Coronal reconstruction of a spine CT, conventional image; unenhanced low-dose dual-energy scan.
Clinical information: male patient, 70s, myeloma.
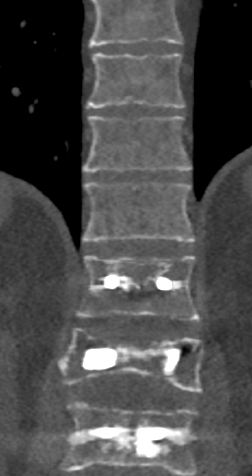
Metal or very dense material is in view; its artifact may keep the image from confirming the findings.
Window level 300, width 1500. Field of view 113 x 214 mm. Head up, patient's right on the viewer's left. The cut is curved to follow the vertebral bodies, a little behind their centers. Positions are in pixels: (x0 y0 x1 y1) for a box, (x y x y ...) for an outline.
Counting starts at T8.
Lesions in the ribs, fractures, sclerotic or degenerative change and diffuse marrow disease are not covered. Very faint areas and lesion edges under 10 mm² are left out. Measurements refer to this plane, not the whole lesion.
The image shows T8 to L2.
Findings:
| Finding | Size | Location |
|---|---|---|
| osteolytic lesion | 6 x 4 mm | (101 19 111 30) |
| osteolytic lesion | 8 x 5 mm | (158 64 170 78) |